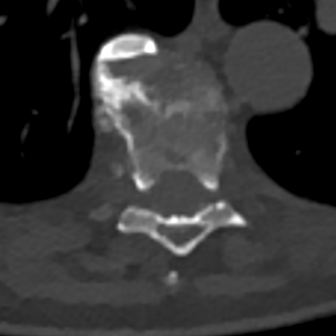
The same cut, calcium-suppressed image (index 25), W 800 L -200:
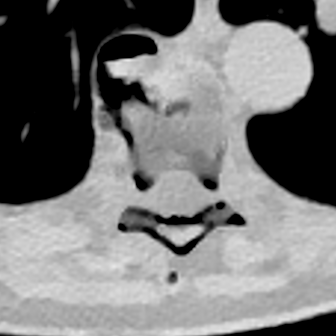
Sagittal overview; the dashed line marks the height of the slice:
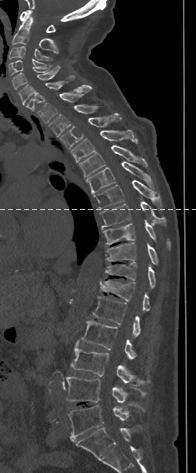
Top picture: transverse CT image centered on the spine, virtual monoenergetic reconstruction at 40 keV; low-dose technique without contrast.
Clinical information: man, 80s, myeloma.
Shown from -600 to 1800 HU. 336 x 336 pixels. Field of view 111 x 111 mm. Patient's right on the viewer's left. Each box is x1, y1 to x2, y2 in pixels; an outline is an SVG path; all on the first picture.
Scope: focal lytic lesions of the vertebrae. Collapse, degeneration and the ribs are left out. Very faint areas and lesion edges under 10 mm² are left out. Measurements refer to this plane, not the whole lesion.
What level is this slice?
Levels in the slice: T7 and T8.
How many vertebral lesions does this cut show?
One osteolytic lesion.
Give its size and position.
Osteolytic lesion, 0.7 x 0.4 cm, at x1=166 y1=150 x2=185 y2=164.